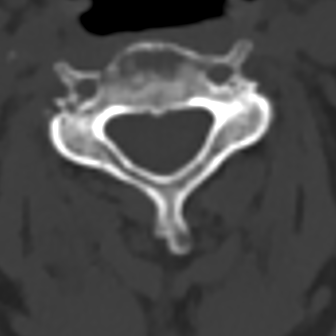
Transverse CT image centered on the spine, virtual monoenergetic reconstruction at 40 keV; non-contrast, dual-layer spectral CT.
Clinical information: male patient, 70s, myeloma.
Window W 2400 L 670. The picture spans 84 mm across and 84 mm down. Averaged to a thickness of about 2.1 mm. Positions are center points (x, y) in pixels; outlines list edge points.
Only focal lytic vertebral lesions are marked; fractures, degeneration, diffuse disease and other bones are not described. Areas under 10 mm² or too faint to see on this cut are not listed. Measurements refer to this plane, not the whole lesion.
Region: cervical spine.
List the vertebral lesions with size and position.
12 x 5 mm lytic lesion, at center (157, 60).
Summary: one lytic lesion.